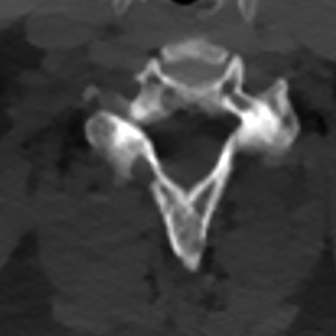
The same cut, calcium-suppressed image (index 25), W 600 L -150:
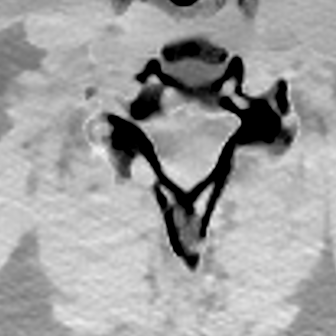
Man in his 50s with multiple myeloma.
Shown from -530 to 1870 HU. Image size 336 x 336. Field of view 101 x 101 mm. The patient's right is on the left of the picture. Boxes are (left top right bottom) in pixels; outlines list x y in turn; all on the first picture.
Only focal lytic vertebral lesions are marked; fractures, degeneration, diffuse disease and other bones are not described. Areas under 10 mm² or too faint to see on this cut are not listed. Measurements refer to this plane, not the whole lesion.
Top picture: axial CT of the spine, zoomed in, virtual monoenergetic reconstruction at 40 keV; non-contrast, dual-layer spectral CT.
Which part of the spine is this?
Cervical spine.
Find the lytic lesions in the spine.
16 by 8 mm focal osteolytic lesion, in 3 parts (size of the first), (154 103 205 131), (222 80 246 108) and (160 87 172 108).